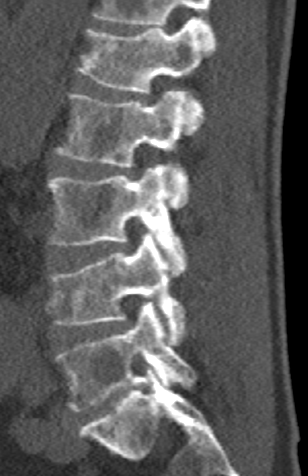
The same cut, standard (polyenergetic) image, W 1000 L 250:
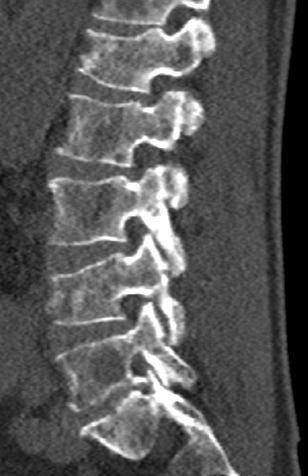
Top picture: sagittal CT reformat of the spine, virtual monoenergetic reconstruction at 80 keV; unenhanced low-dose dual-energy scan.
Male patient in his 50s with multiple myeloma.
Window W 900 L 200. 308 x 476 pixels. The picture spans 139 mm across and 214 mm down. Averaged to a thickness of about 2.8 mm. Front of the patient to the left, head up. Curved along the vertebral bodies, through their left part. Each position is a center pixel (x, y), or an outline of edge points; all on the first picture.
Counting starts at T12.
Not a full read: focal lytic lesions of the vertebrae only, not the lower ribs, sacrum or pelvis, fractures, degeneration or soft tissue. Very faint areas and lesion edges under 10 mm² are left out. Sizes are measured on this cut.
The image shows T12 to L5.
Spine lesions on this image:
Lytic lesion, partly visible, at center (131, 8). Lytic lesion, 7 x 6 mm, at center (183, 52). 26 x 16 mm lytic lesion, at center (103, 132). 4 x 3 mm lytic lesion, at center (119, 158). 23 x 16 mm lytic lesion, outline (104, 184) (109, 184) (114, 189) (110, 197) (112, 205) (107, 211) (99, 214) (95, 228) (85, 228) (78, 220) (80, 211) (71, 204) (71, 201) (73, 199) (91, 201) (98, 192) (98, 187). 11 x 8 mm lytic lesion, at center (63, 308). Lytic lesion, 7 x 4 mm, at center (78, 401). 16 x 15 mm lytic lesion, at center (107, 366).
Summary: eight lytic lesions.